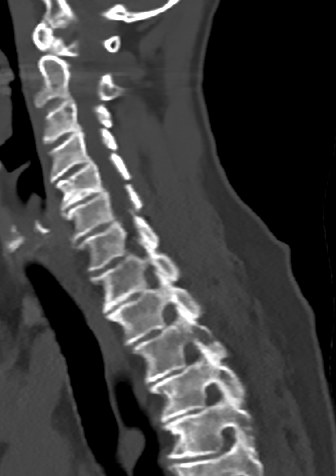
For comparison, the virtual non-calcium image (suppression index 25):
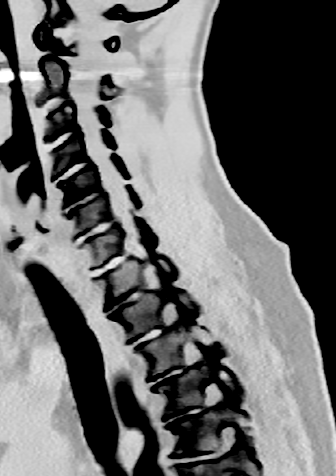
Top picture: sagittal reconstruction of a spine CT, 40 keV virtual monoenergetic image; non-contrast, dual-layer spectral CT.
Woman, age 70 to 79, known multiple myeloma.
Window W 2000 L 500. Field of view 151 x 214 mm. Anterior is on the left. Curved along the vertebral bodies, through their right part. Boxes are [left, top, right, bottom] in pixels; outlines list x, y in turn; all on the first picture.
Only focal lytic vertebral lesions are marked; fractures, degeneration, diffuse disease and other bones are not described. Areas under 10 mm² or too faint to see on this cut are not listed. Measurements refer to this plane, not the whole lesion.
Vertebrae in view: C1 to T6.
Recorded lesions:
| Label | Size on this cut | Position |
|---|---|---|
| osteolytic lesion | 9 by 5 mm | [194, 328, 209, 343] |